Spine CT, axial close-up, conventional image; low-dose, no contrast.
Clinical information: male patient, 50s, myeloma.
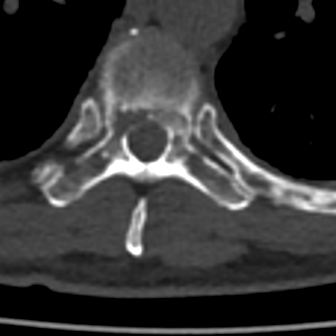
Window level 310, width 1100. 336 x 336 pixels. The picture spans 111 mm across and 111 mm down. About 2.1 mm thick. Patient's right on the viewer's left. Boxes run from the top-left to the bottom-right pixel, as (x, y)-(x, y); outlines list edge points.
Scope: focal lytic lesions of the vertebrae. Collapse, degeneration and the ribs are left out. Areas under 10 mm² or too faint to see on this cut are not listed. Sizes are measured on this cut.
Thoracic spine.
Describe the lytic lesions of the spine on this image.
Lytic lesion, 13 x 9 mm, at (114, 109)-(146, 137); mean about 50 HU.
Summary: one lytic lesion.